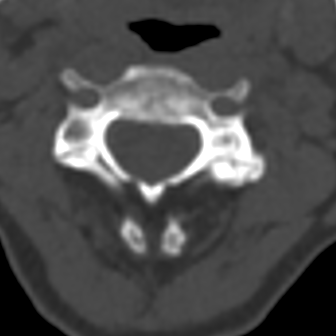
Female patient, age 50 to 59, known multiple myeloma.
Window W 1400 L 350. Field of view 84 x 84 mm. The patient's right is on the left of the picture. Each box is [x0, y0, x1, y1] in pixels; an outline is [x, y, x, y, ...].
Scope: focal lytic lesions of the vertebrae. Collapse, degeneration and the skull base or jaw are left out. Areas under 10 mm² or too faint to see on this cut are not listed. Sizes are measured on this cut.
Axial CT slice, enlarged on the vertebra, standard (polyenergetic) image; non-contrast, dual-layer spectral CT.
The slice lies in the cervical spine.
The slice cuts parts of C2 and C3.
C3 lies at [52, 65, 257, 203].
Findings:
No lytic lesion was outlined on this cut.